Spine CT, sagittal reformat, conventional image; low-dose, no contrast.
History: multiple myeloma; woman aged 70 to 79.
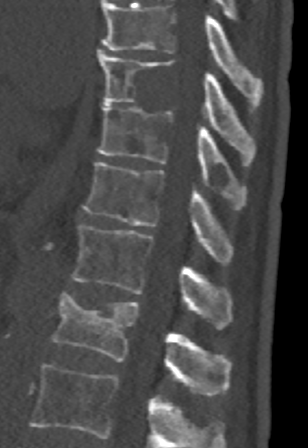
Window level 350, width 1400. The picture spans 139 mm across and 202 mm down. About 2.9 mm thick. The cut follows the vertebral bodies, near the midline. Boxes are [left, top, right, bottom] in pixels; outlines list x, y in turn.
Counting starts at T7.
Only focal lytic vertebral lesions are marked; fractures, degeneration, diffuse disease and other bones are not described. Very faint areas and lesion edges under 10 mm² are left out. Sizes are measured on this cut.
The image shows T7 to L2.
Findings:
[{"label": "focal osteolytic lesion", "size": "10 mm", "location": "[114, 21, 122, 42]"},
{"label": "focal osteolytic lesion", "size": "27 mm", "location": "seen as 2 separate areas, of which the first was measured, [134, 61, 186, 99] and [112, 66, 124, 82]", "density": "attenuation near 50 HU"},
{"label": "focal osteolytic lesion", "size": "5 mm", "location": "[110, 110, 120, 118]"},
{"label": "focal osteolytic lesion", "size": "10 mm", "location": "[127, 135, 143, 153]", "density": "attenuation near 30 HU"},
{"label": "focal osteolytic lesion", "size": "9 mm", "location": "[156, 123, 167, 142]"},
{"label": "focal osteolytic lesion", "size": "6 mm", "location": "[86, 255, 98, 262]"},
{"label": "focal osteolytic lesion", "size": "9 mm", "location": "[110, 250, 119, 269]"}]